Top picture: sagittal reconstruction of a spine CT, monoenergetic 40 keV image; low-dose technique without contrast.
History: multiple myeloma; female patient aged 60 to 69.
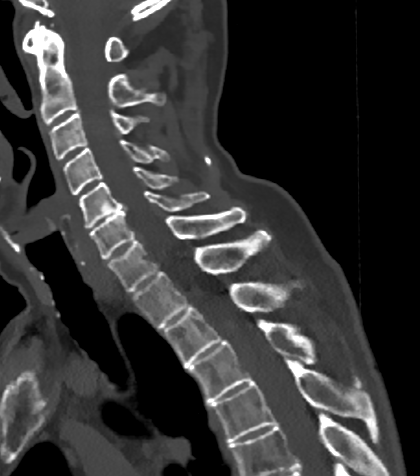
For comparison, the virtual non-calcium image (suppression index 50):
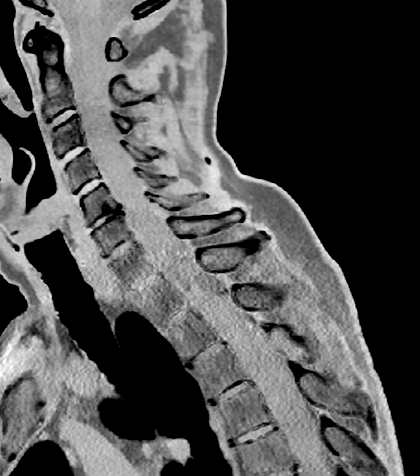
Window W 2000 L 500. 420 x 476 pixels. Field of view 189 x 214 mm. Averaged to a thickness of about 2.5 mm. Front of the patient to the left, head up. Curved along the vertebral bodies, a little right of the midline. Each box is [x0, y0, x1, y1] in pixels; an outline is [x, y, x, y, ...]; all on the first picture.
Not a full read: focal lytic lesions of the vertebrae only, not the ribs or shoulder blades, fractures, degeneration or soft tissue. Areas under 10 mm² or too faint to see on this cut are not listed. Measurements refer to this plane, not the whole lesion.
The image shows C1 to T5.
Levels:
C1: [23, 22, 128, 60]
C2: [36, 26, 165, 124]
C3: [50, 111, 148, 159]
C4: [63, 140, 167, 194]
C5: [80, 167, 176, 226]
C6: [89, 192, 209, 258]
C7: [107, 207, 244, 291]
T1: [133, 230, 270, 328]
T2: [164, 281, 286, 367]
T3: [188, 320, 314, 402]
T4: [211, 356, 378, 442]
T5: [231, 415, 390, 475]
Findings:
[{"label": "focal lytic lesion", "size": "7 x 5 mm", "location": "[47, 79, 58, 93]"},
{"label": "focal lytic lesion", "size": "5 x 4 mm", "location": "[177, 327, 185, 336]"},
{"label": "focal lytic lesion", "size": "8 x 4 mm", "location": "[192, 319, 206, 331]"},
{"label": "focal lytic lesion", "size": "17 x 6 mm", "location": "outline [275, 332, 280, 332, 287, 341, 299, 348, 303, 353, 289, 352, 277, 346, 271, 338, 271, 335]"},
{"label": "focal lytic lesion", "size": "6 x 3 mm", "location": "[223, 405, 230, 417]"},
{"label": "focal lytic lesion", "size": "10 x 6 mm", "location": "[252, 460, 274, 473]"},
{"label": "focal lytic lesion", "size": "6 x 3 mm", "location": "[275, 433, 281, 446]"}]